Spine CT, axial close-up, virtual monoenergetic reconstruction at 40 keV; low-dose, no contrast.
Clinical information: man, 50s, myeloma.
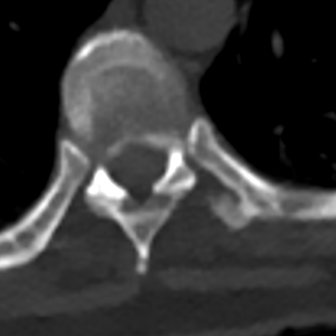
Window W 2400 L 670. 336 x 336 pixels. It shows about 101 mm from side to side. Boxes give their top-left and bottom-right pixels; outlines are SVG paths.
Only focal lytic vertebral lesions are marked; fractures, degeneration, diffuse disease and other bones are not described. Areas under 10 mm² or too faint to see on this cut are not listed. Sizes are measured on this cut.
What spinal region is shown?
Region: thoracic spine.
Levels in the slice: T7 and T8.
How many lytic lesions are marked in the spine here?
No lytic lesion is recorded on this cut.